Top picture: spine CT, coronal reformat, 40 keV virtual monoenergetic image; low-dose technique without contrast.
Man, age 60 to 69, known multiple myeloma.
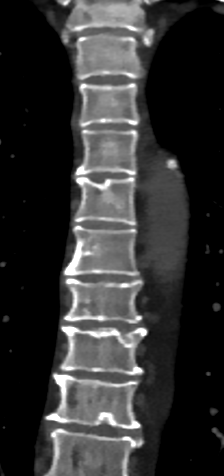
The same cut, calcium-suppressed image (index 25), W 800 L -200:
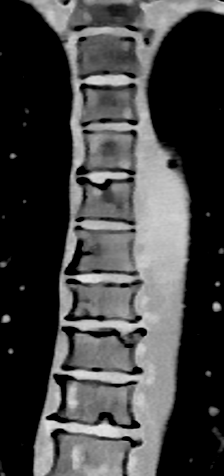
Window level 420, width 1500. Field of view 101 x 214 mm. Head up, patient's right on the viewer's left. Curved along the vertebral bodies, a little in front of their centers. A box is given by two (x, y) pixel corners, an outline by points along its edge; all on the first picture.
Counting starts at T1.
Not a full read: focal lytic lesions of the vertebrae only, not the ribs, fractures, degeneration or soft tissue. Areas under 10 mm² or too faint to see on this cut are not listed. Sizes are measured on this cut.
Levels shown: T1 to T10.
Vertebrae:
T1: (68, 0)-(144, 31)
T2: (76, 35)-(142, 78)
T3: (79, 84)-(139, 125)
T4: (77, 130)-(137, 173)
T5: (75, 178)-(134, 224)
T6: (66, 226)-(137, 275)
T7: (66, 279)-(141, 322)
T8: (62, 328)-(146, 373)
T9: (49, 375)-(139, 427)
T10: (46, 430)-(141, 475)
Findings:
- Osteolytic lesion, 11 x 6 mm, at (66, 386)-(78, 410).
- Osteolytic lesion, 11 x 5 mm, at (71, 445)-(82, 468).